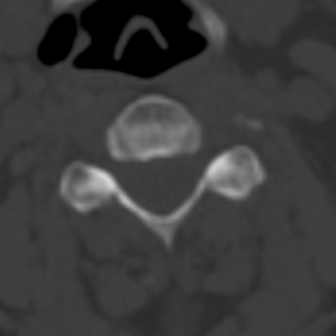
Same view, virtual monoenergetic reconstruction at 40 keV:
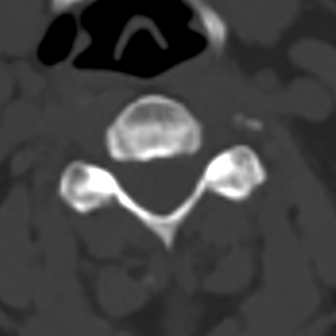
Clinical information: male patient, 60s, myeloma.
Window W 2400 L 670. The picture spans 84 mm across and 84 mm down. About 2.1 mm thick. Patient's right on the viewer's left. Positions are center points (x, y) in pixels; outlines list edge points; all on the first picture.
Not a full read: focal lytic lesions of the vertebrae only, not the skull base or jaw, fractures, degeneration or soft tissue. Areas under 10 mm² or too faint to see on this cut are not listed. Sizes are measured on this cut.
Top picture: transverse CT image centered on the spine, conventional image; unenhanced low-dose dual-energy scan.
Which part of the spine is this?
Cervical spine.
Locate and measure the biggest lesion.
No focal lytic lesion is marked on this image.